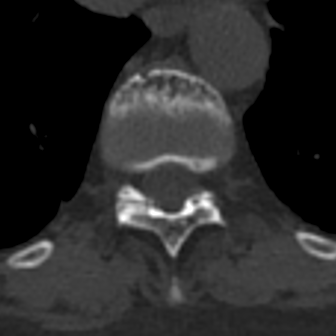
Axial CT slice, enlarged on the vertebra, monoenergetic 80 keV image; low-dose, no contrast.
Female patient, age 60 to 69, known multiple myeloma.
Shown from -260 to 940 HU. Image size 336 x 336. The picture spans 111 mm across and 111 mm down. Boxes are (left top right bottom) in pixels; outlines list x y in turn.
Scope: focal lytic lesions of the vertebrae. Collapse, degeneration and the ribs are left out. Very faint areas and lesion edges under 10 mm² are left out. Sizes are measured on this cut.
Region: thoracic spine.
The slice cuts parts of T11 and T12.
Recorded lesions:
Focal osteolytic lesion, 7 by 3 mm, seen as 2 separate areas, of which the first was measured, (169 76 177 95) and (149 76 162 87).
Summary: one focal osteolytic lesion.